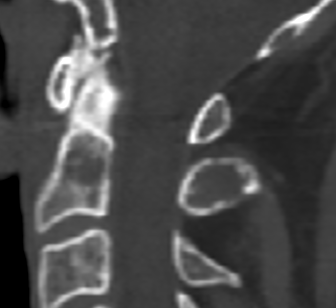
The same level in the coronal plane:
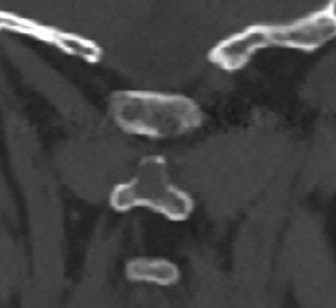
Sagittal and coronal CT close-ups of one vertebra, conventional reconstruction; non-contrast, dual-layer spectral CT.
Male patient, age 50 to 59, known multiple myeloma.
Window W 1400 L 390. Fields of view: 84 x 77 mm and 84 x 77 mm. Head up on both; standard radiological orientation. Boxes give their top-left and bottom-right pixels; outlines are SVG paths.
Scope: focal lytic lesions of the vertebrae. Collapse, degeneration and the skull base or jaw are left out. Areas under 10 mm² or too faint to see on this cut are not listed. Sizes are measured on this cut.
The pictures show the cervical spine.
Centered on C2. Neighbors in view: C1 and C3.
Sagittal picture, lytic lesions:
10 x 7 mm osteolytic lesion, at x1=66 y1=151 x2=100 y2=183. Osteolytic lesion, 11 x 8 mm, at x1=199 y1=166 x2=241 y2=200.
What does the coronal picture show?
8 x 7 mm osteolytic lesion, at x1=138 y1=164 x2=164 y2=195.
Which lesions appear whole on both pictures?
Sagittal x1=199 y1=166 x2=241 y2=200 matches coronal x1=138 y1=164 x2=164 y2=195; AP 11 mm, transverse 7 mm, craniocaudal 9 mm.